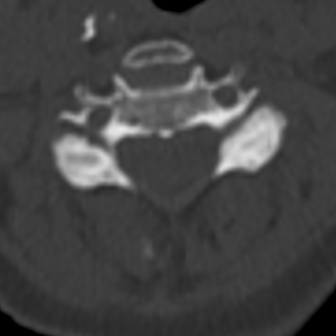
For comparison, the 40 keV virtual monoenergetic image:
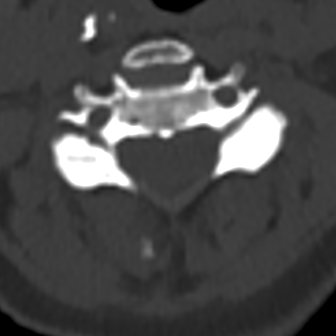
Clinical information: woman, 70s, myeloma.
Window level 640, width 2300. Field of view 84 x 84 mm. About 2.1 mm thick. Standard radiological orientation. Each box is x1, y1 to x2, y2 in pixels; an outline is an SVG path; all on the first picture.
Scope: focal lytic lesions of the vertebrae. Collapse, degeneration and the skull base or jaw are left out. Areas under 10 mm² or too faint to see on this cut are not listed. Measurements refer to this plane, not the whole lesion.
Top picture: axial CT slice, enlarged on the vertebra, conventional image; low-dose, no contrast.
Cervical spine.
The slice cuts parts of C3 and C4.
Recorded lesions:
No lytic lesion was outlined on this cut.